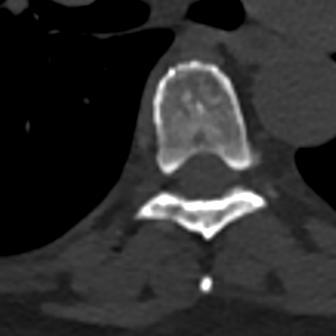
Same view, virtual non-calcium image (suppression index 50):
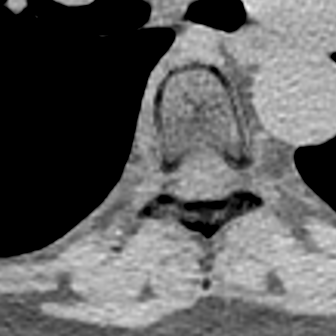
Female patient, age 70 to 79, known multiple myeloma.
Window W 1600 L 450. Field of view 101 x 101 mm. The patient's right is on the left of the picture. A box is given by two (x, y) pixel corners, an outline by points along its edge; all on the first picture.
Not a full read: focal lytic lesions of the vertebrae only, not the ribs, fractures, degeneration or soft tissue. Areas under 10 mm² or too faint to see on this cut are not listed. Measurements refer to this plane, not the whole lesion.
First image: spine CT, axial close-up, 40 keV virtual monoenergetic image; unenhanced low-dose dual-energy scan.
The slice lies in the thoracic spine.
This is T6.
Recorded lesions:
20 mm focal lytic lesion, outline (198, 71) (210, 74) (220, 84) (223, 96) (210, 93) (206, 109) (199, 99) (194, 99) (189, 89) (185, 89) (180, 97) (180, 108) (174, 110) (167, 124) (161, 107) (166, 95) (166, 84) (169, 81) (182, 80).
Summary: one focal lytic lesion.